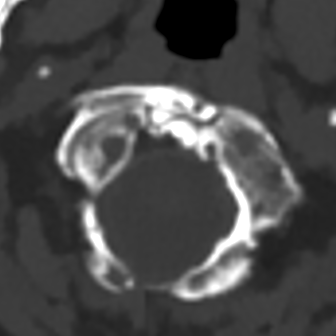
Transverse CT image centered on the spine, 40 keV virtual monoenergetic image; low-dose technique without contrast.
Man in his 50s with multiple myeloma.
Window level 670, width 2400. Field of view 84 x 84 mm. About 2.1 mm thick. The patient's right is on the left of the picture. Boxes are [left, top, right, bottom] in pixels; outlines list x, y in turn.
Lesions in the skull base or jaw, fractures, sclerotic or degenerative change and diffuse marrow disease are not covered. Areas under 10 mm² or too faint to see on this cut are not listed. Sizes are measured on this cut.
Levels in the slice: C1 and C2.
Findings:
No focal lytic lesion is marked on this image.